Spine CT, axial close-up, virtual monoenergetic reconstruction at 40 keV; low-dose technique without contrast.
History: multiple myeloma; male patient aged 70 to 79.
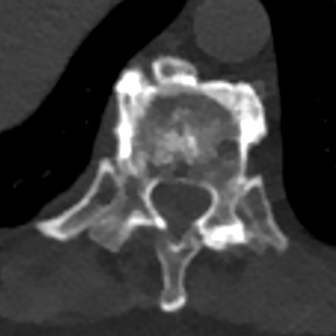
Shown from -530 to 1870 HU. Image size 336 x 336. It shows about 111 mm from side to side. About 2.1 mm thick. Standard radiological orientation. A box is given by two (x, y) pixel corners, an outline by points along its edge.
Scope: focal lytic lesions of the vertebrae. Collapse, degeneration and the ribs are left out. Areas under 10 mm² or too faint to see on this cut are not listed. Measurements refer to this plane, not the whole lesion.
Region: thoracic spine.
Lesions:
| Finding | Size | Location |
|---|---|---|
| lytic lesion | 12 x 5 mm | (123, 178)-(138, 212) |
| lytic lesion | 26 x 8 mm | outline (181, 95) (203, 95) (227, 110) (230, 118) (222, 121) (204, 115) (200, 109) (180, 106) (169, 114) (163, 115) (152, 104) (157, 98) (177, 98) |
| lytic lesion | 6 x 4 mm | (217, 140)-(234, 153) |